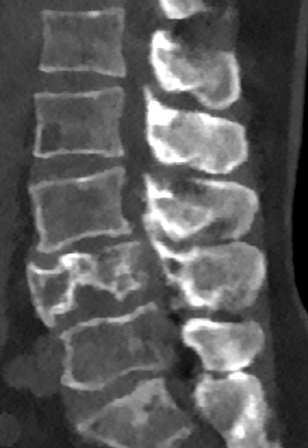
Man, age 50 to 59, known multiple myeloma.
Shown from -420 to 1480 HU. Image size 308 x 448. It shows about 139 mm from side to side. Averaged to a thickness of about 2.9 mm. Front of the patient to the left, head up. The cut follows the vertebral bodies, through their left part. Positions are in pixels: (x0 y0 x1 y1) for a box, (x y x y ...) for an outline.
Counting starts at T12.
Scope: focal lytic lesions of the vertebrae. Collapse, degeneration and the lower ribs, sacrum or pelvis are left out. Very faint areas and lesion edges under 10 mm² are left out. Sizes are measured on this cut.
Sagittal CT reformat of the spine, 40 keV virtual monoenergetic image; unenhanced low-dose dual-energy scan.
The image shows T12 to L5.
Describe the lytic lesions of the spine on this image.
14 x 9 mm lytic lesion, at (41 123 60 151). 15 x 8 mm lytic lesion, in 2 parts (size of the first), (43 275 64 303) and (80 263 88 271). Lytic lesion, 6 x 4 mm, at (117 278 126 289). Lytic lesion, 6 x 5 mm, at (169 260 179 272). 8 x 6 mm lytic lesion, in 2 parts (size of the first), (136 323 150 341) and (143 347 153 358).
Total: five lytic lesions.